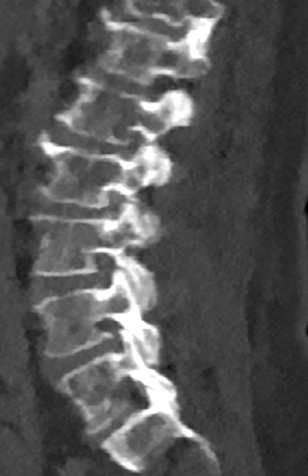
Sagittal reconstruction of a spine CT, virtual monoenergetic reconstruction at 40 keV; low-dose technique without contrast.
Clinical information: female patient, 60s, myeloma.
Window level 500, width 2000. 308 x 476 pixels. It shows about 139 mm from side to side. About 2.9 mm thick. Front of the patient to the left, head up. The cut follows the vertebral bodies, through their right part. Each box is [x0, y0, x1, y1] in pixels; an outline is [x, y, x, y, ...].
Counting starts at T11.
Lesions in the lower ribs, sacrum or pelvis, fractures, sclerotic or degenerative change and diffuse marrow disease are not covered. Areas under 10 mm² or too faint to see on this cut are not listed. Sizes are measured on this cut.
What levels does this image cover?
The image shows T11 to L5.
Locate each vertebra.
T11: [126, 0, 223, 48]
T12: [100, 9, 210, 117]
L1: [55, 77, 186, 183]
L2: [40, 134, 156, 228]
L3: [31, 203, 154, 306]
L4: [35, 270, 160, 364]
L5: [59, 331, 175, 432]
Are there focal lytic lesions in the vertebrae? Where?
- Focal lytic lesion, partly visible, at [135, 0, 208, 20].
- Focal lytic lesion, 15 x 10 mm, at [124, 40, 150, 65].
- Focal lytic lesion, 10 x 6 mm, at [157, 52, 177, 66].
- Focal lytic lesion, 28 x 19 mm, outline [101, 92, 129, 99, 134, 110, 143, 118, 133, 125, 126, 126, 128, 132, 126, 138, 117, 138, 113, 133, 112, 126, 122, 115, 120, 113, 110, 113, 95, 127, 84, 128, 86, 120, 83, 108, 93, 103].
- Focal lytic lesion, 26 x 18 mm, outline [76, 156, 85, 159, 88, 168, 98, 161, 112, 163, 117, 166, 118, 174, 101, 184, 96, 191, 88, 190, 81, 197, 77, 195, 71, 197, 69, 195, 72, 186, 77, 184, 79, 180, 70, 171, 68, 163].
- Focal lytic lesion, 14 x 8 mm, at [37, 220, 67, 239].
- Focal lytic lesion, 10 x 7 mm, at [68, 247, 84, 267].
- Focal lytic lesion, 8 x 5 mm, at [69, 317, 80, 333].
- Focal lytic lesion, 5 x 3 mm, at [70, 380, 77, 389].
- Focal lytic lesion, 11 x 6 mm, seen as 2 separate areas, of which the first was measured, [88, 384, 106, 404] and [98, 368, 108, 377].